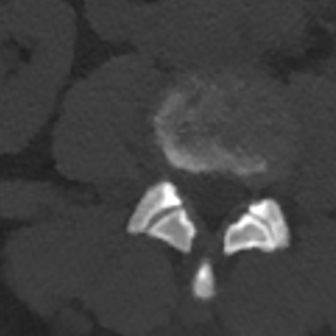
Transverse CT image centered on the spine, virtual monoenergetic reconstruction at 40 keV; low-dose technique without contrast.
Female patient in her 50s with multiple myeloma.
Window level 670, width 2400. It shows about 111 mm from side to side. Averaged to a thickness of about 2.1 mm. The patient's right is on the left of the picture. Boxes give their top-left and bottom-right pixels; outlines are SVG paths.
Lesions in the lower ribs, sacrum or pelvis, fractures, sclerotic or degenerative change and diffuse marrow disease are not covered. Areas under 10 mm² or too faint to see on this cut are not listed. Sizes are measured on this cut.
Region: lumbar spine.
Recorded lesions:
No lytic lesion was outlined on this cut.